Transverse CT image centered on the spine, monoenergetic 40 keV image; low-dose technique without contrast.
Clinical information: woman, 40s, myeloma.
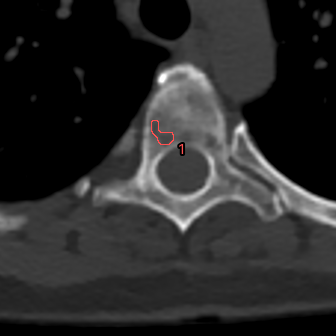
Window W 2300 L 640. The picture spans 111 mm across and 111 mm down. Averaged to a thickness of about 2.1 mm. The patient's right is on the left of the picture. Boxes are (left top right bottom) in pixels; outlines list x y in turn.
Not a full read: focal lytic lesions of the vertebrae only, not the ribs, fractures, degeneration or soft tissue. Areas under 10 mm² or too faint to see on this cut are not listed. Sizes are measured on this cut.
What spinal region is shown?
The slice lies in the thoracic spine.
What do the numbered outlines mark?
1. Osteolytic lesion, 9 x 5 mm, at (152 121 172 143).